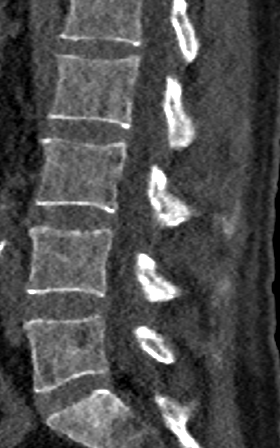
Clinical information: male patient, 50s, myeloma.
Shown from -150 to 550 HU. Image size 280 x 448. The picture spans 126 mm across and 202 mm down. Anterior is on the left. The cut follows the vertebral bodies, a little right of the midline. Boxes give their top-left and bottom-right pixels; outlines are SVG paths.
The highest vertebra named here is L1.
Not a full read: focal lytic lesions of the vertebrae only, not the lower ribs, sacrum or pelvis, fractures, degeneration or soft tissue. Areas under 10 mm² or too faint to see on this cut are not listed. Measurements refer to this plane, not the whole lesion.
Sagittal CT reformat of the spine, standard (polyenergetic) image; low-dose technique without contrast.
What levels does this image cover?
Levels shown: L1 to L5.
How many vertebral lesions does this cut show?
Three osteolytic lesions.
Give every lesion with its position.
- 0.6 x 0.3 cm osteolytic lesion, at x1=108 y1=156 x2=120 y2=163.
- 0.9 x 0.5 cm osteolytic lesion, at x1=42 y1=364 x2=54 y2=382.
- 1.1 x 0.9 cm osteolytic lesion, at x1=72 y1=323 x2=91 y2=347; attenuation near 40 HU.